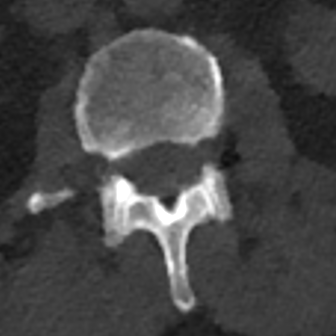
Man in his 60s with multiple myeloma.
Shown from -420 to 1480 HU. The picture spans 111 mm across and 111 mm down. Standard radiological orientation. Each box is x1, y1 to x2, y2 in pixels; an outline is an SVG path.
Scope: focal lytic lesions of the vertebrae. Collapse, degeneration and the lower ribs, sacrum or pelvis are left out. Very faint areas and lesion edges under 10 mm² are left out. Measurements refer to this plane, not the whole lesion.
Axial CT slice, enlarged on the vertebra, monoenergetic 40 keV image; unenhanced low-dose dual-energy scan.
Lumbar spine.
The slice cuts parts of L1 and L2.
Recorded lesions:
No focal lytic lesion is marked on this image.